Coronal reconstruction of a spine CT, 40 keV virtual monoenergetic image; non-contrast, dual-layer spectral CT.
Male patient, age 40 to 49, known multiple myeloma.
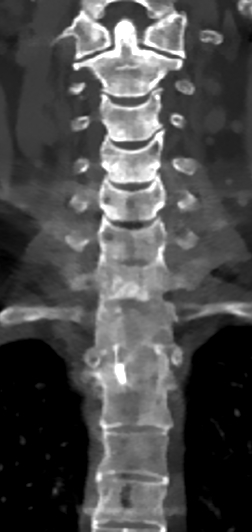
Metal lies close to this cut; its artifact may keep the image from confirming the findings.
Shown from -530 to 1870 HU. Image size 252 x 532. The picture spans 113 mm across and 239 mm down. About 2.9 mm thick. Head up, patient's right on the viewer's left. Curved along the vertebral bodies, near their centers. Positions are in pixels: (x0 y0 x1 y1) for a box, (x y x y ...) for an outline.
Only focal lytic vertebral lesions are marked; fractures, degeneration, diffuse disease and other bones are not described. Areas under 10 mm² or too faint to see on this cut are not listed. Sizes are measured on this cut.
The image shows C1 to T6.
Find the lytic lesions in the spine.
9 by 4 mm osteolytic lesion, at (122 485 130 505).
Summary: one osteolytic lesion.